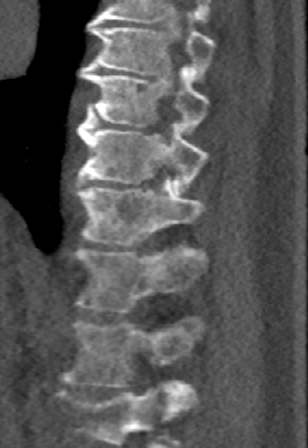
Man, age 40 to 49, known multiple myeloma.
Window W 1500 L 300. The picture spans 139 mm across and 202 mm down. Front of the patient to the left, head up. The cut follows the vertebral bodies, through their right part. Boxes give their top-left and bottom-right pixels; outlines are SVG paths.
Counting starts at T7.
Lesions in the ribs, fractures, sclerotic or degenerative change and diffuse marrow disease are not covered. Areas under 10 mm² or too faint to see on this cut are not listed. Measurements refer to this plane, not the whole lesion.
Sagittal reconstruction of a spine CT, conventional image; unenhanced low-dose dual-energy scan.
Levels shown: T7 to L2.
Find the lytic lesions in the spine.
Focal osteolytic lesion, 0.5 x 0.3 cm, at x1=137 y1=84 x2=146 y2=91.
Focal osteolytic lesion, 1.2 x 1.0 cm, outline M123 197H126L130 204L132 203L133 198L140 200L138 215L131 223H127L120 215L118 204Z.
Focal osteolytic lesion, 2.7 x 1.2 cm, outline M61 401H67L74 408L82 409L85 412H97L109 407H115L119 411V417L116 423L108 420L101 423L87 420L79 427H66L65 410L61 405Z.
Focal osteolytic lesion, 0.7 x 0.5 cm, at x1=152 y1=413 x2=163 y2=427.